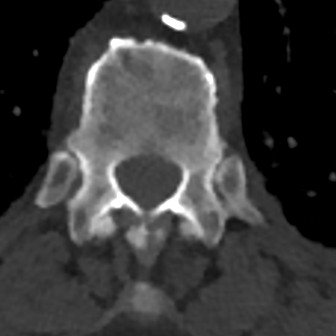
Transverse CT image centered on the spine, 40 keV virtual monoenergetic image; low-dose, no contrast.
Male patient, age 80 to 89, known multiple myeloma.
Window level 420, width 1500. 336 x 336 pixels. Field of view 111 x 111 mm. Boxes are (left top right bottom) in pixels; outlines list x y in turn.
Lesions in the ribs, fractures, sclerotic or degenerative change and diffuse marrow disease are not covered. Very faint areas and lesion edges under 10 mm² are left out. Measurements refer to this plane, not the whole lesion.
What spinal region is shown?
Thoracic spine.
Vertebra: (66 39 228 242).
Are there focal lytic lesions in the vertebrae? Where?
No lytic lesion is recorded on this cut.